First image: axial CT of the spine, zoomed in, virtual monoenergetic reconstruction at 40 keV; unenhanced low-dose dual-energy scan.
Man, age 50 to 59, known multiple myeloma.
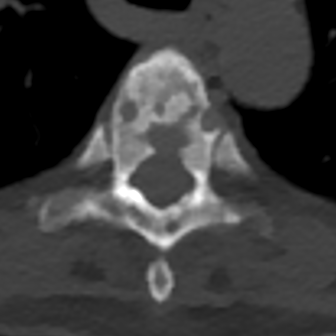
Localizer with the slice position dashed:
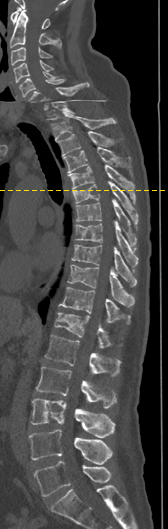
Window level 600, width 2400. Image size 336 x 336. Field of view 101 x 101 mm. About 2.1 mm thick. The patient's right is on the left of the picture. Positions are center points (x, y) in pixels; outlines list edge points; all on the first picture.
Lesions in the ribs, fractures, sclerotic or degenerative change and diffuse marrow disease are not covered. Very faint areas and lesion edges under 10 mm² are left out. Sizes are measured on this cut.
Levels in the slice: T5 and T6.
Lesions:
Focal lytic lesion, 6 x 5 mm, at center (128, 111).
Focal lytic lesion, 16 x 10 mm, at center (164, 139).
Focal lytic lesion, 7 x 5 mm, at center (208, 120).